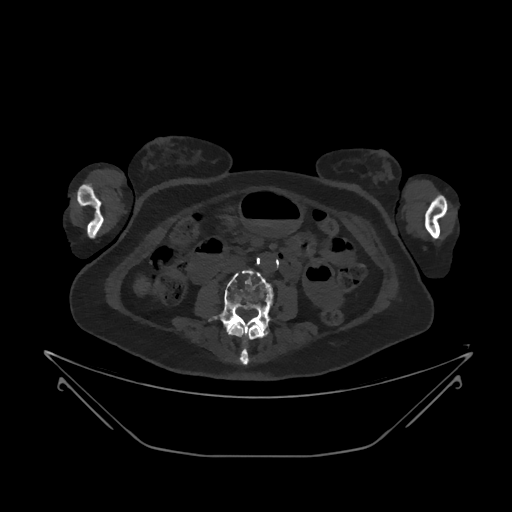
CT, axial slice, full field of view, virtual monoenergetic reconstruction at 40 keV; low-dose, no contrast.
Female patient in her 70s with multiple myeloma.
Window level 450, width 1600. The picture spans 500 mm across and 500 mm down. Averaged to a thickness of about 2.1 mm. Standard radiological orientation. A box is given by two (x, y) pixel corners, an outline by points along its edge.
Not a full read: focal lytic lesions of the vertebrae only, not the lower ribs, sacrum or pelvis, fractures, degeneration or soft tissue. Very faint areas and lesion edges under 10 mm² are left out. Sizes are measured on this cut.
The slice lies in the lumbar spine.
The slice cuts parts of L2 and L3.
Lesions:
Focal osteolytic lesion, 21 x 14 mm, seen as 5 separate areas, of which the first was measured, (231, 273)-(249, 289), (240, 292)-(266, 305), (227, 286)-(234, 301), (251, 273)-(260, 285) and (254, 286)-(259, 293).
Total: one focal osteolytic lesion.